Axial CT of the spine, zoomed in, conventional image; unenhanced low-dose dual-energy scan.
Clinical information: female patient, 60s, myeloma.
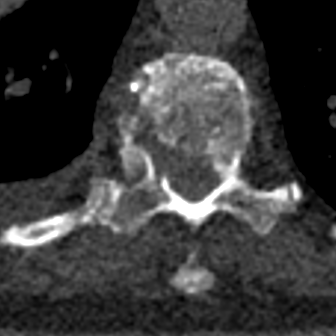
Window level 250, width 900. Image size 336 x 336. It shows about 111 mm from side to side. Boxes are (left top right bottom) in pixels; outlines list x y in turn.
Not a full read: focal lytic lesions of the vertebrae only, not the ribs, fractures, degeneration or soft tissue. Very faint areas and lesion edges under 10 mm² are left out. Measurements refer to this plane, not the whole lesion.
Region: thoracic spine.
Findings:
- 16 mm lytic lesion, outline (148 124 157 140 162 145 173 148 176 154 168 167 160 172 155 167 154 160 146 147 134 140 134 137); about 40 HU inside.